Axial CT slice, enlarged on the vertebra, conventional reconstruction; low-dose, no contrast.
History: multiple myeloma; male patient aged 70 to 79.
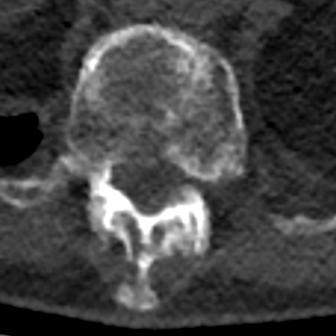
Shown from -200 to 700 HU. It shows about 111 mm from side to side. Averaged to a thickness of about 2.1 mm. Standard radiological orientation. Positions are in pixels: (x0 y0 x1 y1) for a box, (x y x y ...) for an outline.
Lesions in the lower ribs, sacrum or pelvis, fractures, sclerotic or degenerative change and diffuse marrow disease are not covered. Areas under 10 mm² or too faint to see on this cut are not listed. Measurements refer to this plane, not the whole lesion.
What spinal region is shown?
The slice lies in the thoracic and lumbar spine.
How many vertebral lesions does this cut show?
Three focal osteolytic lesions.
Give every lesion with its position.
6 x 4 mm focal osteolytic lesion, at (73 122 89 138).
6 x 5 mm focal osteolytic lesion, at (109 125 126 139).
9 x 5 mm focal osteolytic lesion, at (198 134 214 161).